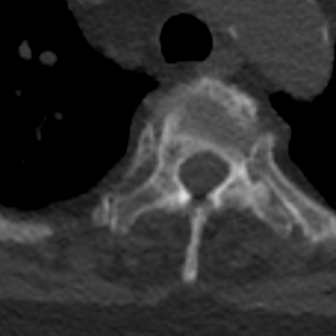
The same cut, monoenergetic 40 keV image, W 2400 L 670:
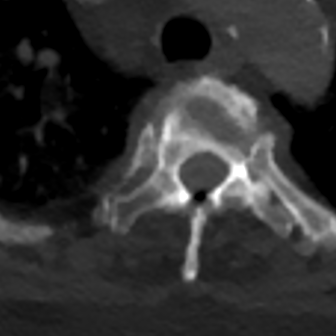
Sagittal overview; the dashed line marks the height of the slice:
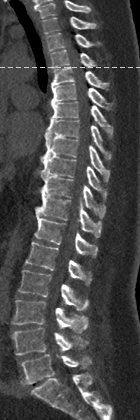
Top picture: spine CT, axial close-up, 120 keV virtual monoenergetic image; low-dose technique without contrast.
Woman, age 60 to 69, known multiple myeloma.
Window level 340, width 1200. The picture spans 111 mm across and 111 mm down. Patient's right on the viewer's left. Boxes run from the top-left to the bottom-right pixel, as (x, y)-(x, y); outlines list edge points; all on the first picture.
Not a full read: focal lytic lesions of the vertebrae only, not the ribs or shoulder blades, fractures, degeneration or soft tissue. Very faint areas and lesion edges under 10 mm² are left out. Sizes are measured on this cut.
The slice cuts parts of T3 and T4.
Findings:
No lytic lesion is recorded on this cut.